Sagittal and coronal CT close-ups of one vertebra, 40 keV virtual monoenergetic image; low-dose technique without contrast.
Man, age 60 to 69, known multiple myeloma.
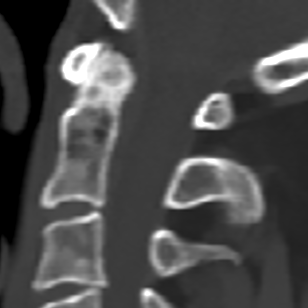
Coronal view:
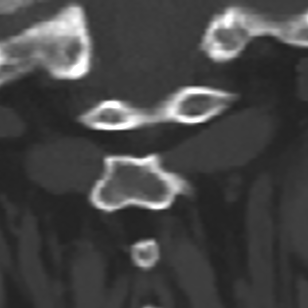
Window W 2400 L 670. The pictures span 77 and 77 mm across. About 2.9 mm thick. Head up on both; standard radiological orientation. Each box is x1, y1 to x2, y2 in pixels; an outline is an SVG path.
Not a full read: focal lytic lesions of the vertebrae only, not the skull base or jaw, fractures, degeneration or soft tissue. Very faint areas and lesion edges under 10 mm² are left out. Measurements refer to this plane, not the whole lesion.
Cervical spine.
Centered on C2. Neighbors in view: C1, C3 and C4.
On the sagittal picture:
6 by 5 mm focal lytic lesion, at x1=182 y1=168 x2=207 y2=189.
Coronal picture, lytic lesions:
Focal lytic lesion, 13 by 6 mm, at x1=116 y1=166 x2=162 y2=196.
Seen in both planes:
The lesion at x1=182 y1=168 x2=207 y2=189 (sagittal) is the one at x1=116 y1=166 x2=162 y2=196 (coronal): 6 mm front to back, 12 mm side to side, 8 mm tall.